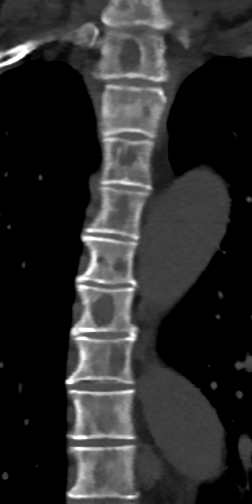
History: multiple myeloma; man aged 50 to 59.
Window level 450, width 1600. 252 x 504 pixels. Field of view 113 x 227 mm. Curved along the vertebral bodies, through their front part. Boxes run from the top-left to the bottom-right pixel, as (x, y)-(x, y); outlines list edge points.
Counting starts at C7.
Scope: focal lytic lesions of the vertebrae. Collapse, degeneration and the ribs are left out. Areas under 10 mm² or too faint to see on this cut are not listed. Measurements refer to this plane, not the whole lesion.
Spine CT, coronal reformat, monoenergetic 40 keV image; low-dose technique without contrast.
Vertebrae in view: C7 to T9.
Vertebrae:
C7: (101, 0)-(170, 28); T1: (95, 32)-(166, 81); T2: (99, 85)-(165, 136); T3: (101, 138)-(153, 188); T4: (86, 187)-(147, 238); T5: (78, 237)-(136, 283); T6: (72, 286)-(136, 334); T7: (66, 336)-(134, 383); T8: (70, 389)-(133, 439); T9: (68, 446)-(136, 497)
Recorded lesions:
Osteolytic lesion, 12 by 9 mm, outline (126, 40) (137, 44) (139, 62) (136, 65) (121, 64) (120, 56) (123, 52) (123, 43).
Osteolytic lesion, 8 by 5 mm, at (119, 149)-(135, 165).
Osteolytic lesion, 19 by 13 mm, outline (124, 194) (128, 195) (128, 206) (132, 209) (133, 213) (133, 230) (130, 233) (124, 230) (105, 227) (104, 225) (107, 221) (109, 212) (116, 210) (115, 195) (120, 196).
Osteolytic lesion, 6 by 5 mm, at (113, 260)-(126, 270).
Osteolytic lesion, 15 by 11 mm, outline (103, 294) (110, 296) (114, 304) (114, 310) (110, 321) (99, 326) (90, 312) (90, 303) (98, 300).
Osteolytic lesion, 15 by 7 mm, outline (112, 344) (115, 344) (118, 348) (121, 345) (124, 345) (122, 349) (124, 353) (122, 369) (117, 368) (115, 375) (109, 374) (109, 356) (111, 354).
Osteolytic lesion, 7 by 4 mm, at (95, 418)-(104, 431).
Osteolytic lesion, 5 by 4 mm, at (95, 469)-(104, 478).